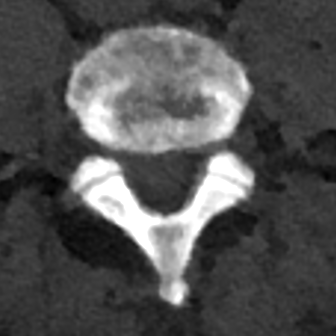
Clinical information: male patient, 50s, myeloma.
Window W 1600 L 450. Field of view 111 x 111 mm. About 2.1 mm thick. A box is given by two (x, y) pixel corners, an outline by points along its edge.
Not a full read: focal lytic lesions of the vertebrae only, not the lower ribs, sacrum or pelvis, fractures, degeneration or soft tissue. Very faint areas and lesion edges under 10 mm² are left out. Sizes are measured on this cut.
Axial CT of the spine, zoomed in, virtual monoenergetic reconstruction at 40 keV; unenhanced low-dose dual-energy scan.
Lumbar spine.
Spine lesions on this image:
No focal lytic lesion is marked on this image.